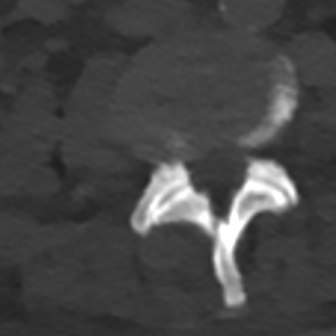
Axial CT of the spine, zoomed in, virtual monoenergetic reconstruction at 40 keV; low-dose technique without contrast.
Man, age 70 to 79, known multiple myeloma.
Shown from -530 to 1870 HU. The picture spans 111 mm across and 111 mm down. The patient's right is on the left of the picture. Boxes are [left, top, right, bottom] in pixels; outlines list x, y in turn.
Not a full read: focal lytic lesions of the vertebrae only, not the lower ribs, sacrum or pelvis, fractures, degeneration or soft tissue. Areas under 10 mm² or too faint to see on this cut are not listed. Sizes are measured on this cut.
Lumbar spine.
Recorded lesions:
No focal lytic lesion is marked on this image.